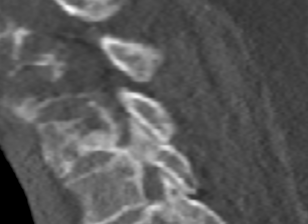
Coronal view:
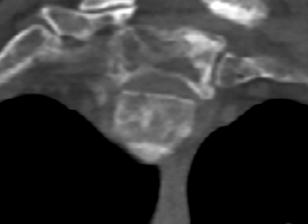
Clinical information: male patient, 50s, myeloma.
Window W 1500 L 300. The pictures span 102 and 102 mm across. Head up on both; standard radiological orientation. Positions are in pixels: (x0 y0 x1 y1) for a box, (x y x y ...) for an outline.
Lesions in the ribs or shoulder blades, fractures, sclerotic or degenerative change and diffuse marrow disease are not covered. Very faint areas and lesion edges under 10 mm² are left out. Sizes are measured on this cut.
Spine CT, one level in sagittal and coronal reformats, conventional reconstruction; low-dose technique without contrast.
Region: cervical and thoracic spine.
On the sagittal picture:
| Label | Size on this cut | Position |
|---|---|---|
| osteolytic lesion | partly shown, attenuation near 10 HU | in 2 parts, outline (33 35 41 39 44 50 28 64 44 70 40 76 58 87 57 97 37 100 29 90 36 81 36 76 23 80 16 88 11 88 9 81 0 81 0 42 8 42 11 50 9 56 14 66 9 71 11 82 15 80 25 64 21 58 24 42) and outline (67 98 79 98 92 108 97 113 100 127 83 133 86 124 82 116 64 119 56 112 49 110 52 103) |
| osteolytic lesion | 15 x 6 mm, attenuation near 140 HU | outline (49 124 52 124 53 129 63 137 59 145 74 146 76 158 67 155 64 150 49 146 49 135 43 131) |
| osteolytic lesion | 6 x 3 mm | (92 192 106 206) |
| osteolytic lesion | partly shown | (152 213 165 223) |
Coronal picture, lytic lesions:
| Label | Size on this cut | Position |
|---|---|---|
| osteolytic lesion | 12 x 7 mm, attenuation near -30 HU | in 4 parts (size of the first), outline (108 24 112 25 115 30 107 42 110 51 106 58 100 60 90 55 90 42 95 32), outline (172 58 185 59 198 72 198 77 192 80 181 73 169 73 157 66 158 63 164 63), outline (128 36 135 40 142 58 139 65 132 69 126 66 127 62 123 54 123 38) and (152 74 184 87) |
| osteolytic lesion | 7 x 5 mm | (126 94 145 109) |
| osteolytic lesion | 14 x 8 mm, attenuation near 160 HU | outline (173 99 179 100 181 108 186 111 182 115 181 122 175 123 171 118 167 118 160 131 150 129 152 112 167 110) |
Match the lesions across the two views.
Sagittal (43 124 77 159) matches coronal (149 99 186 131); AP 11 mm, transverse 12 mm, craniocaudal 12 mm.